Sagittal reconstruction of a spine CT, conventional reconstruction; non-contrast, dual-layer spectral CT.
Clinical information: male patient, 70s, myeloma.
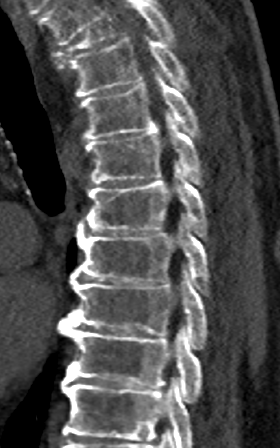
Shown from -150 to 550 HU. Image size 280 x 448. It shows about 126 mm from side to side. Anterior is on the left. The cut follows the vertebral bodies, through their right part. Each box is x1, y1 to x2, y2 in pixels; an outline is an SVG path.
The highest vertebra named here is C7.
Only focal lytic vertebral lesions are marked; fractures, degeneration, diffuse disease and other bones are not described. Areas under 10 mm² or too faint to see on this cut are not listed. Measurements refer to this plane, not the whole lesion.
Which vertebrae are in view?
Levels shown: C7 to T11.
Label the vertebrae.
C7: x1=24 y1=0 x2=48 y2=13
T1: x1=40 y1=0 x2=154 y2=44
T2: x1=53 y1=0 x2=173 y2=65
T3: x1=72 y1=38 x2=186 y2=95
T4: x1=81 y1=76 x2=197 y2=138
T5: x1=85 y1=118 x2=199 y2=182
T6: x1=87 y1=164 x2=206 y2=236
T7: x1=71 y1=224 x2=208 y2=291
T8: x1=64 y1=277 x2=206 y2=348
T9: x1=59 y1=321 x2=202 y2=401
T10: x1=62 y1=379 x2=193 y2=447
T11: x1=62 y1=432 x2=173 y2=447
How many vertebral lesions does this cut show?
One lytic lesion.
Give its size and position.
Lytic lesion, 17 mm, at x1=81 y1=392 x2=119 y2=415.